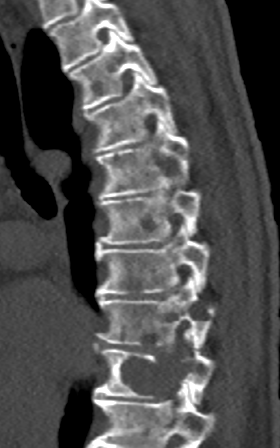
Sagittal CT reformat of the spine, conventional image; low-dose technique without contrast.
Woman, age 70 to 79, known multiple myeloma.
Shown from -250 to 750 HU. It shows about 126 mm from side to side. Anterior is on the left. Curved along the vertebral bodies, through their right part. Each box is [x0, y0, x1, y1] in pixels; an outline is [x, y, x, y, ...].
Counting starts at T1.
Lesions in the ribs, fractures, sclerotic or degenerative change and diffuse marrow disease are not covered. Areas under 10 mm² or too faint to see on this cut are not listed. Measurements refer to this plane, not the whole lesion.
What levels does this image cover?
Levels shown: T1 to T10.
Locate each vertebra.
T1: [38, 0, 76, 27]
T2: [49, 0, 132, 70]
T3: [69, 31, 156, 109]
T4: [86, 74, 175, 151]
T5: [97, 121, 189, 197]
T6: [101, 190, 200, 244]
T7: [96, 229, 208, 293]
T8: [98, 276, 215, 347]
T9: [94, 331, 213, 403]
T10: [88, 388, 215, 447]
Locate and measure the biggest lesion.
32 x 17 mm focal osteolytic lesion, outline [131, 356, 147, 360, 149, 364, 154, 364, 158, 356, 178, 356, 191, 366, 182, 378, 157, 379, 150, 393, 139, 394, 123, 379, 123, 364]; attenuation near 40 HU.
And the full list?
- 7 x 5 mm focal osteolytic lesion, at [92, 81, 102, 94].
- 8 x 6 mm focal osteolytic lesion, at [140, 215, 154, 232].
- 8 x 4 mm focal osteolytic lesion, at [125, 281, 141, 290].
- 8 x 5 mm focal osteolytic lesion, at [142, 333, 157, 344].
- 6 x 4 mm focal osteolytic lesion, at [164, 313, 176, 321].
- 32 x 17 mm focal osteolytic lesion, outline [131, 356, 147, 360, 149, 364, 154, 364, 158, 356, 178, 356, 191, 366, 182, 378, 157, 379, 150, 393, 139, 394, 123, 379, 123, 364]; attenuation near 40 HU.